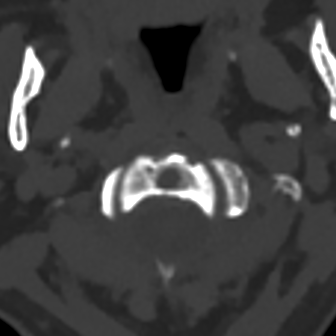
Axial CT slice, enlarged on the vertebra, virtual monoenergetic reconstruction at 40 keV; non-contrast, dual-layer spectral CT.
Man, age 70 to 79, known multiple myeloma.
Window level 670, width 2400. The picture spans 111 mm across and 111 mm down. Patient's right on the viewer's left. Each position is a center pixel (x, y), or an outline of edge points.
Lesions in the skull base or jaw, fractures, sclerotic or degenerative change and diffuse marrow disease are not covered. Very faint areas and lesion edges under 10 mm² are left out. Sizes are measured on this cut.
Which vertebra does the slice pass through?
The slice cuts parts of C1 and C2.
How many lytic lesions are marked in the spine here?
One osteolytic lesion.
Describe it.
- 9 x 7 mm osteolytic lesion, at center (167, 178).